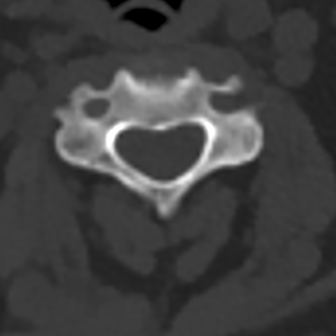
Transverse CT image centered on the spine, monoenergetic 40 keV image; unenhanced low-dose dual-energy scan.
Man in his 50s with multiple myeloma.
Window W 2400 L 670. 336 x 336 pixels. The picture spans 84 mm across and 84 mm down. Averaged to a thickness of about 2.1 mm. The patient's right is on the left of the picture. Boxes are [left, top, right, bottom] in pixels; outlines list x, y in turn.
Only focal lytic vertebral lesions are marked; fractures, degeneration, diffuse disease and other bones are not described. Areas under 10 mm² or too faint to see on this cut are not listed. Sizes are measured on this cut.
Cervical spine.
Vertebra: [56, 71, 262, 215].
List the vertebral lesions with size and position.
No focal lytic lesion is marked on this image.